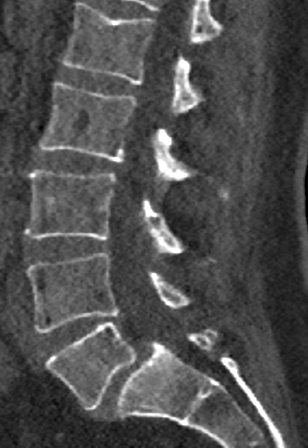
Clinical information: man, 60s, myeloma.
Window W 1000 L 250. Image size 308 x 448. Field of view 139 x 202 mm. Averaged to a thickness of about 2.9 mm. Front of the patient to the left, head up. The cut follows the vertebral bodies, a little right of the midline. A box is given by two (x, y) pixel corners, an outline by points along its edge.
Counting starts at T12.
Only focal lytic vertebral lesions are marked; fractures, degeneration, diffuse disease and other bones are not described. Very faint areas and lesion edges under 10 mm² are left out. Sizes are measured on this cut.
Sagittal CT reformat of the spine, conventional reconstruction; low-dose, no contrast.
Levels shown: T12 to L5.
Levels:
T12: (123, 0)-(220, 42); L1: (63, 4)-(199, 113); L2: (39, 83)-(188, 182); L3: (24, 171)-(179, 253); L4: (26, 253)-(187, 331); L5: (46, 323)-(136, 409)
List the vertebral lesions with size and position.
Lytic lesion, 9 x 6 mm, at (74, 110)-(88, 129). 4 x 3 mm lytic lesion, at (96, 293)-(105, 300).
Total: two lytic lesions. Largest: 9 x 6 mm.